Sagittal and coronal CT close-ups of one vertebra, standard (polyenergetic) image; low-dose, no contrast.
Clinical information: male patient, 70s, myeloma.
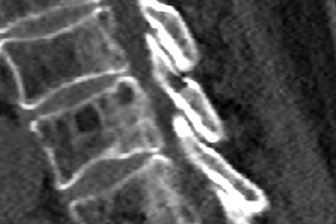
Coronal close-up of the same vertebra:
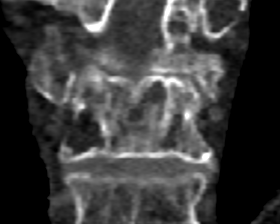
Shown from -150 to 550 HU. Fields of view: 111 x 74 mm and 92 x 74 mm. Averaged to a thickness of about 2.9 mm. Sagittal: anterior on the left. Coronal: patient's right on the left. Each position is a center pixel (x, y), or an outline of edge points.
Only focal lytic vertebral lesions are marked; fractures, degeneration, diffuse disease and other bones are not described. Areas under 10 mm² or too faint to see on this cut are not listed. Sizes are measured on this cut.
Thoracic spine.
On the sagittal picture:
- Focal lytic lesion, partly visible, at center (11, 8).
- Focal lytic lesion, 25 by 17 mm, outline (62, 44) (71, 45) (80, 71) (70, 76) (55, 78) (50, 83) (41, 83) (41, 92) (29, 97) (22, 82) (22, 69) (13, 60) (9, 48) (18, 48) (26, 55) (37, 55) (45, 65) (49, 66) (52, 59) (58, 55).
- Focal lytic lesion, 15 by 8 mm, seen as 3 separate areas, of which the first was measured, outline (58, 121) (63, 121) (68, 128) (69, 143) (77, 154) (71, 159) (57, 157) (56, 146) (46, 139) (40, 129) (46, 124) (53, 130), center (86, 117) and center (92, 146).
- Focal lytic lesion, 7 by 6 mm, at center (123, 93).
- Focal lytic lesion, partly visible, at center (122, 208).
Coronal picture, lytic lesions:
Focal lytic lesion, 7 by 5 mm, at center (177, 28).
Focal lytic lesion, 16 by 12 mm, at center (85, 131).
Focal lytic lesion, 9 by 7 mm, at center (153, 93).
Focal lytic lesion, 13 by 5 mm, outline (176, 113) (181, 114) (181, 130) (175, 138) (175, 147) (164, 149) (161, 142) (170, 129).
Focal lytic lesion, 4 by 4 mm, at center (92, 211).
Focal lytic lesion, partly visible, at center (160, 209).
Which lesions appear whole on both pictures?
Sagittal center (123, 93) matches coronal center (153, 93); AP 6 mm, transverse 8 mm, craniocaudal 8 mm.